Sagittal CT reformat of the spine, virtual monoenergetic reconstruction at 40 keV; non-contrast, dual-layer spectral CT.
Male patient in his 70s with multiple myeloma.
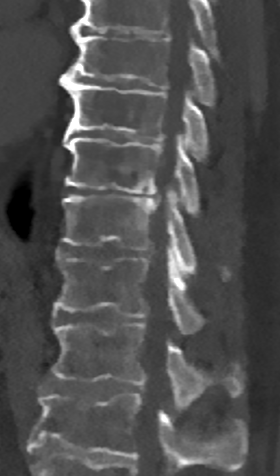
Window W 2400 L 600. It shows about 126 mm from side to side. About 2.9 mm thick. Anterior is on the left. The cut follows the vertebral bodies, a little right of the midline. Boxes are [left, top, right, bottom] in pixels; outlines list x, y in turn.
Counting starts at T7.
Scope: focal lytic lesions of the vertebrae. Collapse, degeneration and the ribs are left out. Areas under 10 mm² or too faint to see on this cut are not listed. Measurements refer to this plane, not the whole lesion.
The image shows T7 to L3.
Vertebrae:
T7: [72, 0, 219, 57]
T8: [67, 29, 215, 105]
T9: [60, 73, 208, 161]
T10: [64, 136, 197, 213]
T11: [62, 190, 195, 274]
T12: [53, 249, 202, 334]
L1: [51, 323, 243, 409]
L2: [27, 394, 247, 470]
L3: [32, 455, 135, 475]
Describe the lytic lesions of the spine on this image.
Lytic lesion, 19 by 13 mm, outline [91, 146, 97, 147, 100, 154, 112, 149, 121, 150, 121, 161, 111, 165, 111, 168, 117, 171, 117, 177, 111, 178, 107, 176, 109, 166, 104, 160, 86, 157, 85, 150].
Lytic lesion, 10 by 5 mm, at [65, 351, 76, 372].
Lytic lesion, 7 by 6 mm, at [44, 417, 58, 431].